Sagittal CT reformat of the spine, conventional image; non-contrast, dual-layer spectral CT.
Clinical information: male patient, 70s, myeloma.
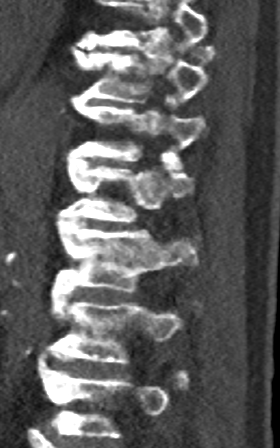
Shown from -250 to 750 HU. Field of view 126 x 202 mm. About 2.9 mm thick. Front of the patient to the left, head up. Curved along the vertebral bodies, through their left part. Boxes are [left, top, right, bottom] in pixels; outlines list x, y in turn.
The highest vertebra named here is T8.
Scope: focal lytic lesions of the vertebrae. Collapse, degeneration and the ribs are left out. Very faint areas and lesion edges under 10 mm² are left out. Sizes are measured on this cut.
Vertebrae in view: T8 to L3.
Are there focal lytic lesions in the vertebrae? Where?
No lytic lesion is recorded on this cut.